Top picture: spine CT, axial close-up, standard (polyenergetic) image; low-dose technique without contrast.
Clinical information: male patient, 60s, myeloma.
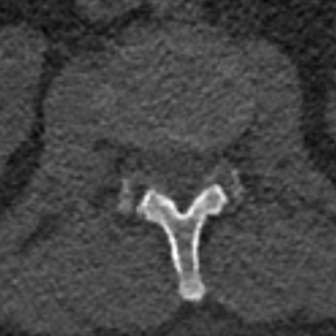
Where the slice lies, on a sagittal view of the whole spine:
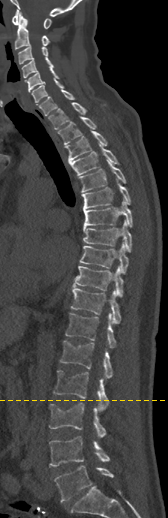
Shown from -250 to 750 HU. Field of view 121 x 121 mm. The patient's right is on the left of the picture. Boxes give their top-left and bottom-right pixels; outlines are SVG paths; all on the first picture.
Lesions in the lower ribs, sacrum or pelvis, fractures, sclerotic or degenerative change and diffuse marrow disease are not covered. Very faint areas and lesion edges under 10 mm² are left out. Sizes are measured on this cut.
Levels in the slice: L2 and L3.
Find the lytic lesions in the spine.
No focal lytic lesion is marked on this image.